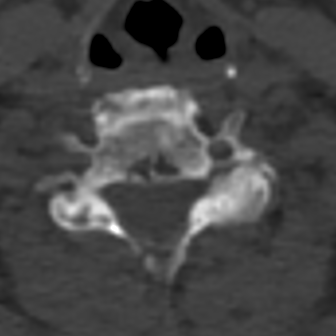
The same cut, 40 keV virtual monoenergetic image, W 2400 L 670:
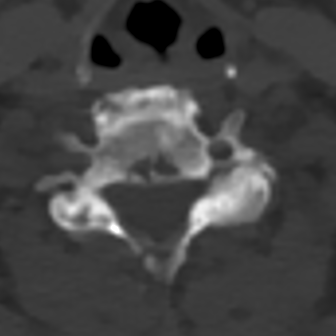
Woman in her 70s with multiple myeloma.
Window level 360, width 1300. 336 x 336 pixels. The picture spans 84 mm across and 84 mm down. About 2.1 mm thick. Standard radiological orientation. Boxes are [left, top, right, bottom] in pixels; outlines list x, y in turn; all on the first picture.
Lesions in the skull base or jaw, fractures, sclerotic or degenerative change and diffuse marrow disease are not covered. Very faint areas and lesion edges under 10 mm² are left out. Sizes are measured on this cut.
Top picture: transverse CT image centered on the spine, conventional image; low-dose technique without contrast.
The slice lies in the cervical spine.
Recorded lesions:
12 by 7 mm osteolytic lesion, outline [160, 156, 175, 167, 175, 174, 152, 171, 149, 184, 140, 175, 128, 177, 127, 170, 132, 164, 147, 157, 154, 160].
Total: one osteolytic lesion.